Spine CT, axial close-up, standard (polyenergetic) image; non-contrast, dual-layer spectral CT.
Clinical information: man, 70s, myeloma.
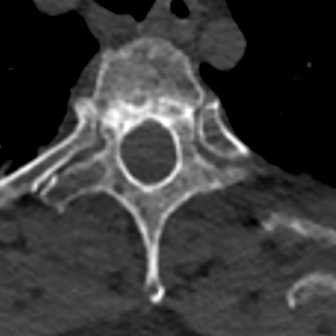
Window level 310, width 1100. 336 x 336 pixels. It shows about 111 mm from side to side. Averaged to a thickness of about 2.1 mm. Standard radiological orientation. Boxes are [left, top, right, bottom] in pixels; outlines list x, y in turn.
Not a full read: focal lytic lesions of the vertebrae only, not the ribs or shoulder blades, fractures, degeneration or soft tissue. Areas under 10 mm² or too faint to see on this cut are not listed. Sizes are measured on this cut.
The slice lies in the thoracic spine.
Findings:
Focal lytic lesion, 6 x 5 mm, at [150, 57, 166, 75].
Focal lytic lesion, 6 x 5 mm, at [179, 76, 193, 93].